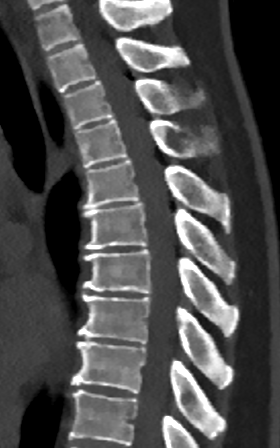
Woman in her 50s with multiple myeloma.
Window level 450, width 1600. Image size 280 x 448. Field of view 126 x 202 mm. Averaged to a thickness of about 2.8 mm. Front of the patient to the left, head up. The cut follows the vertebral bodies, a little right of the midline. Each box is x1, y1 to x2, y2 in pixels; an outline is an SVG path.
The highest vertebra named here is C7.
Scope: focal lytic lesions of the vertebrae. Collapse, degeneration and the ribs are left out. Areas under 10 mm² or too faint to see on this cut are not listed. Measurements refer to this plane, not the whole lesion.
Sagittal CT reformat of the spine, monoenergetic 40 keV image; unenhanced low-dose dual-energy scan.
The image shows C7 to T10.
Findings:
Osteolytic lesion, 11 x 7 mm, at x1=167 y1=129 x2=182 y2=150.